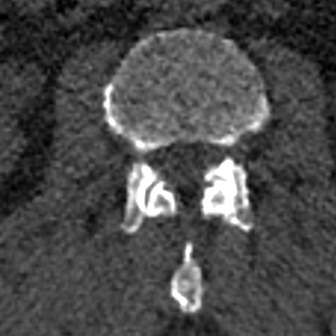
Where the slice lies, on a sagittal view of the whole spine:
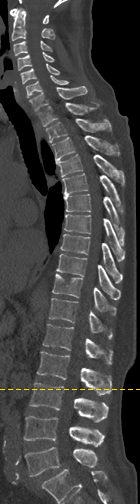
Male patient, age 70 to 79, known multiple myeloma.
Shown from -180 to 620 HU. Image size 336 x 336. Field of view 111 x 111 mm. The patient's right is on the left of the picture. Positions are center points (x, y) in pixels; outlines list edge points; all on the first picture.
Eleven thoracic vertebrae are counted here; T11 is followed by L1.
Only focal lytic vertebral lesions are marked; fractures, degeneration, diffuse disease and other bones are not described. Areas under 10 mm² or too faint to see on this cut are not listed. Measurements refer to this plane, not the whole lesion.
Top picture: axial CT of the spine, zoomed in, conventional image; unenhanced low-dose dual-energy scan.
The slice cuts parts of L2 and L3.
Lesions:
No lytic lesion was outlined on this cut.